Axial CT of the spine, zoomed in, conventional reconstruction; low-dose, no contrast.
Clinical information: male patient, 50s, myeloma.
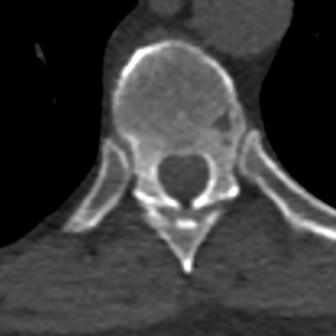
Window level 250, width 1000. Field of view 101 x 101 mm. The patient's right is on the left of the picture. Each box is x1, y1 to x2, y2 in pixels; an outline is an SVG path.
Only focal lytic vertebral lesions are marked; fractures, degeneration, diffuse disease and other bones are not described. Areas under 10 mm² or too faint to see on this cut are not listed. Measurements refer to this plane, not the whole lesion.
The slice lies in the thoracic spine.
Levels in the slice: T7 and T8.
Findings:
6 x 5 mm lytic lesion, at x1=213 y1=112 x2=231 y2=130.
Summary: one lytic lesion.